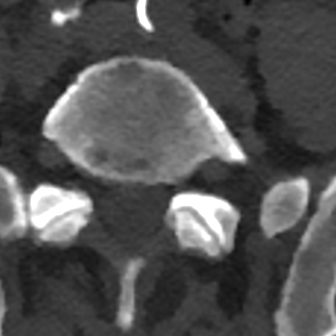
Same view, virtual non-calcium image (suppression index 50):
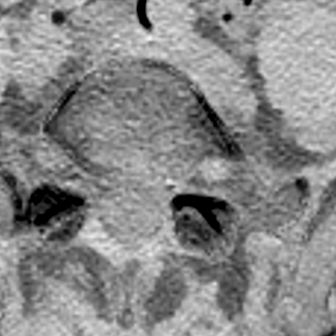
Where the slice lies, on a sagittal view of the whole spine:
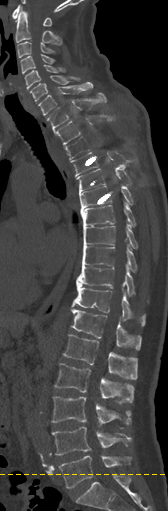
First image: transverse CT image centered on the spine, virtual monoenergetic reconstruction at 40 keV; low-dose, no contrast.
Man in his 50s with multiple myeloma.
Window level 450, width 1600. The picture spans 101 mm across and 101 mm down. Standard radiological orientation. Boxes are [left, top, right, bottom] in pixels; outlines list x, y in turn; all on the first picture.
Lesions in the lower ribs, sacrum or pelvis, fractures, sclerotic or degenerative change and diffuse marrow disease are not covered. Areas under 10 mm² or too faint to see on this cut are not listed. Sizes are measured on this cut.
The slice passes through L5.
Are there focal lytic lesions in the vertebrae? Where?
[{"label": "focal lytic lesion", "size": "11 x 6 mm", "location": "outline [132, 62, 144, 71, 136, 75, 132, 83, 126, 81, 119, 72, 108, 74, 108, 71]"}]